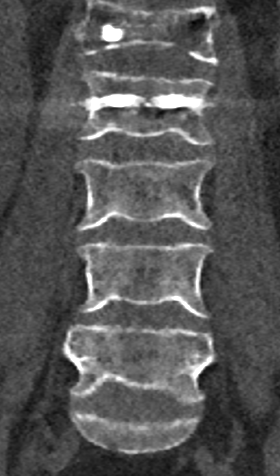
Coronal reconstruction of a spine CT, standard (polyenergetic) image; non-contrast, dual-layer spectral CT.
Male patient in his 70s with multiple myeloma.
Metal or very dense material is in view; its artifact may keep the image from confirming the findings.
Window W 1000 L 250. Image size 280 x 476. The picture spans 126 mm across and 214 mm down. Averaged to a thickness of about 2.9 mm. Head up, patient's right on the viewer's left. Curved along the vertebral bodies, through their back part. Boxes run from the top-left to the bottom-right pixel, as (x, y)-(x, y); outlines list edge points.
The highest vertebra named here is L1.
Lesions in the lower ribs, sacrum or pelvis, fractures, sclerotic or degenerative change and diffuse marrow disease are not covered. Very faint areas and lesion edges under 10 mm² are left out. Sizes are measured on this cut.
Vertebrae in view: L1 to L5.
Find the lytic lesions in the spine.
Osteolytic lesion, 12 mm, at (179, 185)-(195, 208). Osteolytic lesion, 4 mm, at (198, 341)-(206, 349).
Total: two osteolytic lesions. The largest measures 12 mm.